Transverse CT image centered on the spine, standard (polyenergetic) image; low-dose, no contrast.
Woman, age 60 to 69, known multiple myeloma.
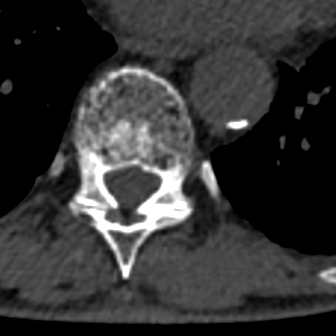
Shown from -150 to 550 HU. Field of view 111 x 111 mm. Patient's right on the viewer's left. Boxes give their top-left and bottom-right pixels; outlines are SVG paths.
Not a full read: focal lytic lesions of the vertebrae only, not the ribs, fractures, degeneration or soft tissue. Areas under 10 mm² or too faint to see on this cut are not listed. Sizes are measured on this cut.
Thoracic spine.
The slice cuts parts of T9 and T10.
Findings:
0.8 x 0.5 cm focal lytic lesion, at x1=114 y1=78 x2=132 y2=97. Focal lytic lesion, 0.8 x 0.6 cm, at x1=152 y1=148 x2=172 y2=169.
Summary: two focal lytic lesions.